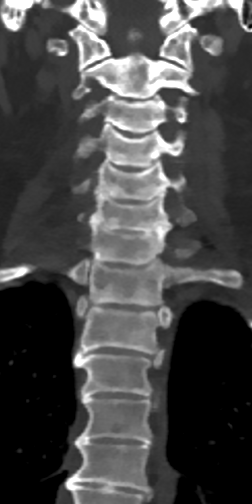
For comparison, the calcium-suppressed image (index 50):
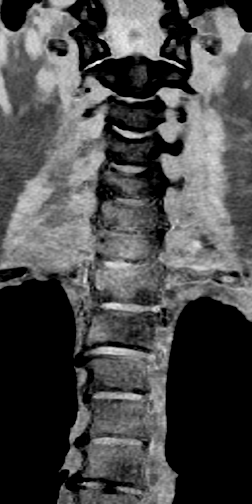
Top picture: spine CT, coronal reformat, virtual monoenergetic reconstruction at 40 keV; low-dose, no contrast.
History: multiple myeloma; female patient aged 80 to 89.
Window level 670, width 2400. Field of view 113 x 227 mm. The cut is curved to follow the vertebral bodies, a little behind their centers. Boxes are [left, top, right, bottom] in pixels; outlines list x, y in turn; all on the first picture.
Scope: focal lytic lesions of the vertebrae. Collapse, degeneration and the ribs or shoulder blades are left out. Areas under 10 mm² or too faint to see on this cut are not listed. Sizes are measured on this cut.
The image shows C1 to T6.
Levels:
C1: [46, 24, 223, 69]; C2: [73, 56, 196, 98]; C3: [80, 94, 186, 132]; C4: [77, 123, 184, 165]; C5: [73, 160, 186, 199]; C6: [77, 193, 195, 231]; C7: [88, 225, 198, 263]; T1: [90, 262, 163, 305]; T2: [81, 307, 157, 352]; T3: [81, 353, 152, 396]; T4: [79, 397, 152, 443]; T5: [69, 440, 149, 490]; T6: [67, 482, 142, 503]
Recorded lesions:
No lytic lesion was outlined on this cut.